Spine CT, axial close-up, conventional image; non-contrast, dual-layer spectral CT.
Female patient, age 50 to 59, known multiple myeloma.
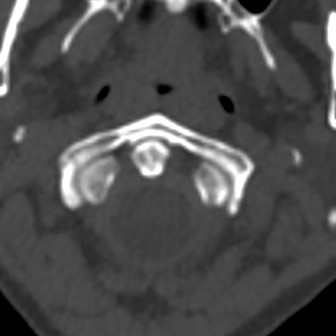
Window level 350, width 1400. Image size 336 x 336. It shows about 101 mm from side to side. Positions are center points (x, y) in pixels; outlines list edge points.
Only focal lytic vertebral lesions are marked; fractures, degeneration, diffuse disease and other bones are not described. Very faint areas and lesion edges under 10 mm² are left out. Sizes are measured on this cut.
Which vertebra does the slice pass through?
The slice cuts parts of C1 and C2.
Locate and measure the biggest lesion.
No lytic lesion is recorded on this cut.